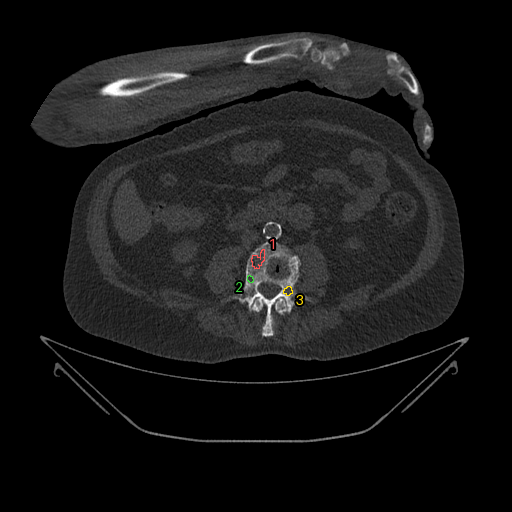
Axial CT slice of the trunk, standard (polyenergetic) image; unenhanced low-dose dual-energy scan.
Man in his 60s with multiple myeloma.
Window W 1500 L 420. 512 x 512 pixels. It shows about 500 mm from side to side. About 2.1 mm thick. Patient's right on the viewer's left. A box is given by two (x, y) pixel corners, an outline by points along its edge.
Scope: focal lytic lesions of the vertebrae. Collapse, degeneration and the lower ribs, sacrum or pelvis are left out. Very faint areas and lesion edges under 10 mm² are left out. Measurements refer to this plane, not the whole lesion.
Lumbar spine.
Vertebra: (222, 242)-(316, 336).
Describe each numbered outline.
1. Focal osteolytic lesion, 1.9 x 1.1 cm, at (252, 250)-(263, 267).
2. Focal osteolytic lesion, 0.6 x 0.4 cm, at (248, 276)-(252, 281).
3. 0.8 x 0.6 cm focal osteolytic lesion, at (284, 287)-(291, 294).